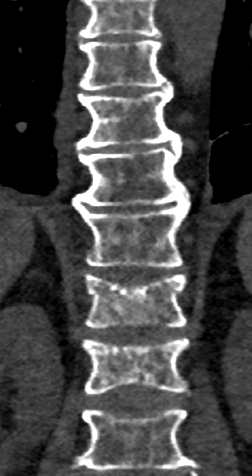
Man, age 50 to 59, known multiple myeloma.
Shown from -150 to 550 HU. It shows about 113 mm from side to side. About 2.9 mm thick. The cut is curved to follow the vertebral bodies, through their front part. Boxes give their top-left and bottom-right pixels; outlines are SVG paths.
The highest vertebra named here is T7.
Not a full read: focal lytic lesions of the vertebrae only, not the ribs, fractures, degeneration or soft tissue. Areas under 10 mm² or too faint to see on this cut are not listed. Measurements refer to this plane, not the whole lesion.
Coronal CT reformat of the spine, standard (polyenergetic) image; non-contrast, dual-layer spectral CT.
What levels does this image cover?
Vertebrae in view: T7 to L2.
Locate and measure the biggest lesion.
35 mm focal lytic lesion, outline M158 216L169 217L170 226L158 234L145 258L133 259L128 252L122 258L106 259L104 257L106 250L112 245H117L123 238L114 229L117 222H130L132 229L128 239L136 241L144 231V225L140 218L152 219Z.
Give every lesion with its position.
9 mm focal lytic lesion, at x1=133 y1=11 x2=145 y2=29.
27 mm focal lytic lesion, in 2 parts (size of the first), outline M127 42H134L137 48V59L142 63L147 61L149 64V73L144 81L132 77H124L123 75L127 69L121 65L111 61L95 60L96 47L102 46L117 50L121 46H126Z and x1=95 y1=66 x2=115 y2=83.
21 mm focal lytic lesion, at x1=117 y1=102 x2=157 y2=141.
33 mm focal lytic lesion, outline M138 154L162 155L149 158L154 164L139 181L162 184L164 192L156 198L111 201L112 186L98 167V162L115 160V164H121L124 158L133 159Z.
35 mm focal lytic lesion, outline M158 216L169 217L170 226L158 234L145 258L133 259L128 252L122 258L106 259L104 257L106 250L112 245H117L123 238L114 229L117 222H130L132 229L128 239L136 241L144 231V225L140 218L152 219Z.
12 mm focal lytic lesion, in 2 parts (size of the first), outline M161 283L168 284L165 289L170 292L165 293L164 295L166 299L172 303L170 307L155 305L152 295L148 292L158 289L161 286Z and x1=157 y1=310 x2=177 y2=324.
5 mm focal lytic lesion, at x1=92 y1=378 x2=99 y2=387.
7 mm focal lytic lesion, at x1=152 y1=349 x2=164 y2=359.
6 mm focal lytic lesion, at x1=157 y1=373 x2=166 y2=383.
26 mm focal lytic lesion, in 2 parts (size of the first), x1=133 y1=418 x2=174 y2=464 and x1=92 y1=417 x2=132 y2=462.